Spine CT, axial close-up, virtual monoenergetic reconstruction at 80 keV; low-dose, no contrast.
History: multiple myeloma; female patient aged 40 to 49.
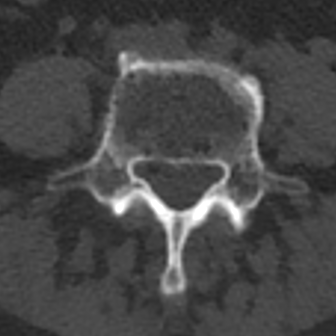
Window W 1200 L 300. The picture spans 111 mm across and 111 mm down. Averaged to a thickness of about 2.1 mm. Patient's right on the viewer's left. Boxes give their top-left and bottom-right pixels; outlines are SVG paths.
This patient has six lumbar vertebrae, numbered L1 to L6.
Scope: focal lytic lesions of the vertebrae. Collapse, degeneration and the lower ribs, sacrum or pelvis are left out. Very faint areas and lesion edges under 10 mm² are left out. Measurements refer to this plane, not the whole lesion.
Region: lumbar spine.
Level: L5.
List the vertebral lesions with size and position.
Osteolytic lesion, 5 mm, at x1=196 y1=141 x2=209 y2=152.